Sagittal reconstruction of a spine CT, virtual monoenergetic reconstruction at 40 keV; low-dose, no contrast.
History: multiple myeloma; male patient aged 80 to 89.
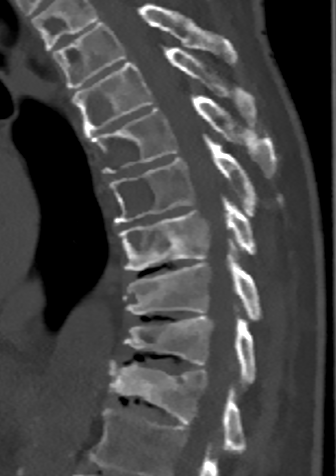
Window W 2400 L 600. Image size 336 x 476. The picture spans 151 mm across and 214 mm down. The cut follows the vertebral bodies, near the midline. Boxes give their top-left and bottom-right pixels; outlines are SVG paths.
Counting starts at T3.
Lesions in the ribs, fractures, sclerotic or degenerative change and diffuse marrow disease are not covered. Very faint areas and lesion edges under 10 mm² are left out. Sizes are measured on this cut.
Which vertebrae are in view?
Levels shown: T3 to L1.
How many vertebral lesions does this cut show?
Ten focal lytic lesions.
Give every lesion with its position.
11 mm focal lytic lesion, at x1=43 y1=17 x2=66 y2=34.
8 mm focal lytic lesion, at x1=66 y1=49 x2=80 y2=62.
16 mm focal lytic lesion, at x1=88 y1=91 x2=112 y2=124.
5 mm focal lytic lesion, at x1=127 y1=69 x2=135 y2=79.
17 mm focal lytic lesion, at x1=103 y1=138 x2=139 y2=169.
8 mm focal lytic lesion, at x1=153 y1=118 x2=165 y2=133.
20 mm focal lytic lesion, at x1=118 y1=178 x2=154 y2=217.
8 mm focal lytic lesion, at x1=170 y1=170 x2=186 y2=183.
9 mm focal lytic lesion, in 3 parts (size of the first), x1=127 y1=231 x2=141 y2=250, x1=158 y1=240 x2=169 y2=248 and x1=149 y1=230 x2=156 y2=244.
8 mm focal lytic lesion, at x1=140 y1=333 x2=154 y2=342.